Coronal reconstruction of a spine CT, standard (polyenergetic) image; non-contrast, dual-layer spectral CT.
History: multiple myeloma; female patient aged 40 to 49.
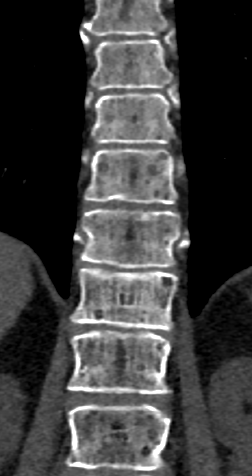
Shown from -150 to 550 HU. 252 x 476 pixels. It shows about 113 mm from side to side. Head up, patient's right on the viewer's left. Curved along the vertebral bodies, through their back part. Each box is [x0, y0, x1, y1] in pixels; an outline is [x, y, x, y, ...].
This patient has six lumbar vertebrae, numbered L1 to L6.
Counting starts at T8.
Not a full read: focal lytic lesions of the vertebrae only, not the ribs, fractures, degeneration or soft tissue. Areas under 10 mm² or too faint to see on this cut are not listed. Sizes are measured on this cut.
Vertebrae in view: T8 to L3.
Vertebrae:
T8: [87, 0, 166, 35]
T9: [91, 40, 170, 88]
T10: [91, 93, 173, 143]
T11: [85, 150, 177, 203]
T12: [80, 210, 179, 266]
L1: [70, 268, 177, 328]
L2: [67, 331, 168, 394]
L3: [65, 405, 168, 469]
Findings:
Partly shown focal lytic lesion, at [119, 0, 134, 20]. Focal lytic lesion, 4 by 4 mm, at [105, 115, 113, 123]. 8 by 4 mm focal lytic lesion, at [129, 168, 138, 184]. 5 by 4 mm focal lytic lesion, at [148, 166, 157, 175]. Focal lytic lesion, 5 by 3 mm, at [158, 152, 168, 159]. Focal lytic lesion, 4 by 3 mm, at [96, 310, 102, 318]. Focal lytic lesion, 5 by 4 mm, at [163, 277, 171, 286]. Focal lytic lesion, 16 by 5 mm, outline [118, 340, 120, 340, 125, 348, 125, 354, 123, 356, 125, 365, 122, 375, 115, 374, 116, 368, 114, 363, 117, 358, 115, 350, 117, 348]. Focal lytic lesion, 7 by 4 mm, in 2 parts (size of the first), [109, 420, 123, 429] and [111, 432, 127, 440].
In all, nine focal lytic lesions on this image.